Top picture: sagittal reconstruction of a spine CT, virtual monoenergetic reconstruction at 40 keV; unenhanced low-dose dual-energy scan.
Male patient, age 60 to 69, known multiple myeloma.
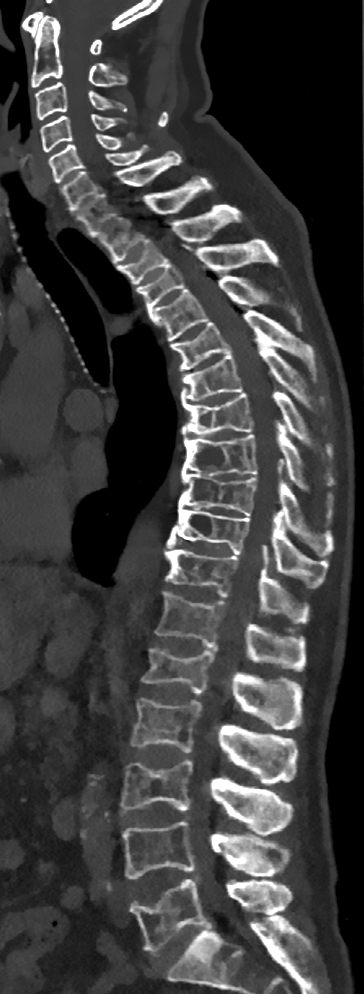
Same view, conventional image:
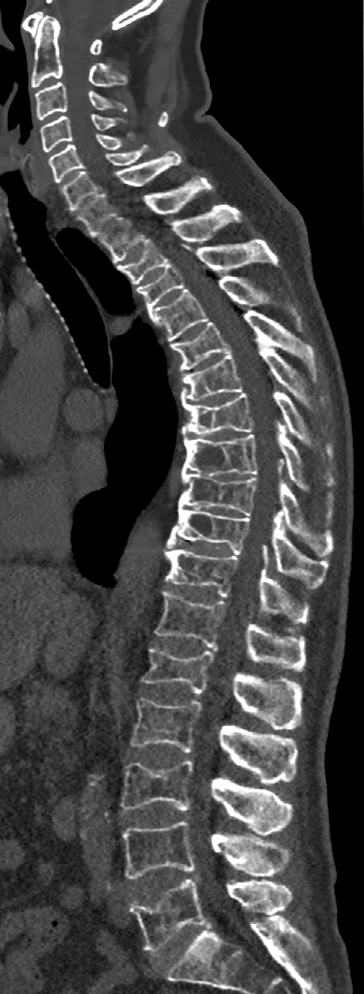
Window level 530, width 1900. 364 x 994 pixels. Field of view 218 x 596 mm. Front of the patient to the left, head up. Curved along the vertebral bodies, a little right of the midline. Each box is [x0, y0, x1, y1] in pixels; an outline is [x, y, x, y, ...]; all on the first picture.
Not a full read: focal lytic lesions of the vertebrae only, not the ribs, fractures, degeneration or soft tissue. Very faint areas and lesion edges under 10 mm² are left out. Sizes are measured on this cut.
The image shows C1 to L5.
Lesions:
Osteolytic lesion, 19 mm, at [36, 44, 55, 72].
Osteolytic lesion, 8 mm, at [53, 95, 63, 107].
Osteolytic lesion, 8 mm, at [91, 208, 102, 217].
Osteolytic lesion, 9 mm, at [150, 286, 160, 299].
Osteolytic lesion, 11 mm, at [169, 268, 180, 284].
Osteolytic lesion, 10 mm, at [184, 347, 193, 361].
Osteolytic lesion, 6 mm, at [227, 360, 230, 369].
Osteolytic lesion, 10 mm, seen as 2 separate areas, of which the first was measured, [199, 412, 211, 426] and [217, 410, 227, 424].
Osteolytic lesion, 18 mm, seen as 3 separate areas, of which the first was measured, [196, 445, 224, 469], [229, 446, 242, 466] and [248, 447, 250, 457].
Osteolytic lesion, 19 mm, seen as 2 separate areas, of which the first was measured, [193, 479, 218, 501] and [221, 484, 244, 502].
Osteolytic lesion, 15 mm, seen as 3 separate areas, of which the first was measured, [191, 515, 211, 535], [227, 528, 233, 537] and [217, 521, 225, 526].
Osteolytic lesion, 4 mm, at [240, 522, 244, 528].
Osteolytic lesion, 17 mm, seen as 2 separate areas, of which the first was measured, [178, 555, 195, 581] and [199, 561, 213, 580].
Osteolytic lesion, 6 mm, at [222, 564, 230, 571].
Osteolytic lesion, 15 mm, at [165, 607, 181, 629].
Osteolytic lesion, 14 mm, at [155, 657, 177, 677].
Osteolytic lesion, 8 mm, at [253, 691, 262, 700].
Osteolytic lesion, 20 mm, seen as 2 separate areas, of which the first was measured, [175, 711, 191, 743] and [142, 707, 154, 726].
Osteolytic lesion, 24 mm, seen as 2 separate areas, of which the first was measured, outline [155, 779, 160, 780, 160, 785, 163, 789, 169, 789, 172, 786, 175, 788, 178, 787, 178, 796, 176, 797, 172, 793, 169, 795, 151, 796, 147, 794, 142, 796, 140, 791, 142, 789, 148, 789, 150, 787, 150, 783] and [131, 765, 141, 782].
Osteolytic lesion, 23 mm, seen as 3 separate areas, of which the first was measured, outline [179, 827, 182, 828, 182, 845, 185, 848, 185, 854, 190, 863, 189, 864, 184, 864, 178, 861, 170, 860, 168, 856, 173, 853, 173, 846, 171, 844, 171, 834, 175, 829], [129, 833, 145, 860] and [148, 845, 155, 850].
Osteolytic lesion, 20 mm, seen as 2 separate areas, of which the first was measured, [171, 892, 196, 919] and [140, 913, 159, 944].